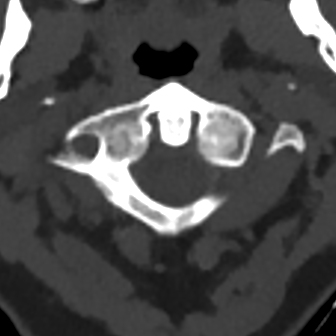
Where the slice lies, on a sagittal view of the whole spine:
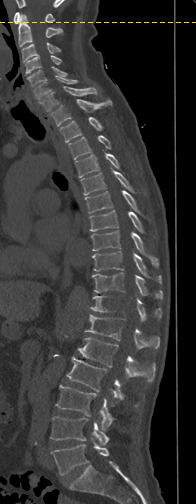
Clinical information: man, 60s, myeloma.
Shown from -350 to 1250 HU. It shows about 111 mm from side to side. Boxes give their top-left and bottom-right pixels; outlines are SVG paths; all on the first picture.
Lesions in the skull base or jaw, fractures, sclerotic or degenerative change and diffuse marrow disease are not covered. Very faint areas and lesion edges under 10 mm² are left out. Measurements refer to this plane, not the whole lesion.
Top picture: axial CT of the spine, zoomed in, 40 keV virtual monoenergetic image; non-contrast, dual-layer spectral CT.
The slice cuts parts of C1 and C2.
Recorded lesions:
No lytic lesion was outlined on this cut.